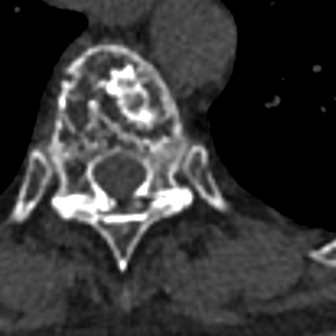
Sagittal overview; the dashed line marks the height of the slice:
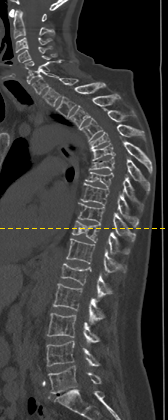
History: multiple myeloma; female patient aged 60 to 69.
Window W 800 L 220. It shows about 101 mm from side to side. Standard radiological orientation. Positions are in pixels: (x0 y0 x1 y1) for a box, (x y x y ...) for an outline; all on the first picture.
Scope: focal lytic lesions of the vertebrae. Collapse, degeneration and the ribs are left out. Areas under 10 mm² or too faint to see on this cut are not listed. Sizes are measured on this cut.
Top picture: axial CT slice, enlarged on the vertebra, conventional image; unenhanced low-dose dual-energy scan.
The slice cuts parts of T10 and T11.
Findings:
[{"label": "focal lytic lesion", "size": "21 x 8 mm", "location": "in 4 parts (size of the first), outline (84 76 87 77 90 88 97 94 87 102 87 120 83 128 69 142 64 142 59 138 59 134 63 130 75 130 75 125 65 109 70 101 81 98 78 80), outline (103 94 108 94 113 99 120 115 137 129 150 130 158 120 169 120 172 124 170 133 153 139 146 135 138 135 132 130 127 131 122 123 112 119 101 108), outline (109 55 123 61 121 67 110 69 109 76 100 77 88 69 88 59 102 61) and (145 81 159 108)", "density": "mean about -10 HU"},
{"label": "focal lytic lesion", "size": "10 x 6 mm", "location": "outline (77 159 84 165 84 172 79 178 87 184 84 191 75 190 65 172 66 163)", "density": "mean about -10 HU"}]